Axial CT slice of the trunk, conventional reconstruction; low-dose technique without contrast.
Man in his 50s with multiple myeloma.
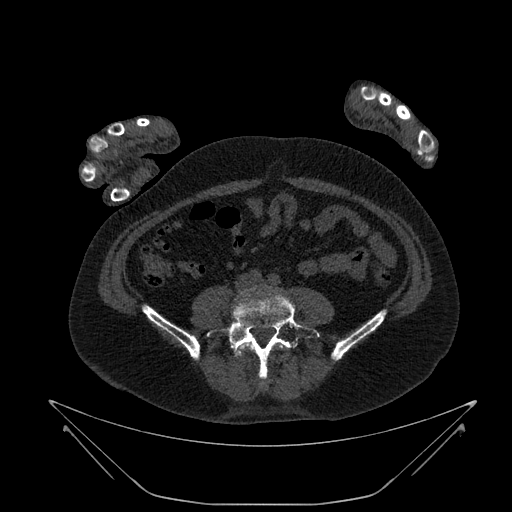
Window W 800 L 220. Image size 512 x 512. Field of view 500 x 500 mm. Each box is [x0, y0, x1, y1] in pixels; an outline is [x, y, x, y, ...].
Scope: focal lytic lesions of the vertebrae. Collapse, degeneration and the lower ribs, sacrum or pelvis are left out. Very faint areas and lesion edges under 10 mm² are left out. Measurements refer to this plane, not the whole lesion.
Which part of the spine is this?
Lumbar spine.
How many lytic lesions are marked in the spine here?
Two focal lytic lesions.
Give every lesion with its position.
- 7 x 4 mm focal lytic lesion, at [260, 318, 264, 324].
- 20 x 16 mm focal lytic lesion, at [278, 324, 296, 341].